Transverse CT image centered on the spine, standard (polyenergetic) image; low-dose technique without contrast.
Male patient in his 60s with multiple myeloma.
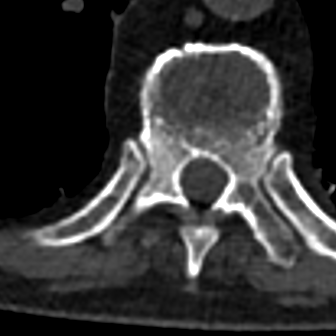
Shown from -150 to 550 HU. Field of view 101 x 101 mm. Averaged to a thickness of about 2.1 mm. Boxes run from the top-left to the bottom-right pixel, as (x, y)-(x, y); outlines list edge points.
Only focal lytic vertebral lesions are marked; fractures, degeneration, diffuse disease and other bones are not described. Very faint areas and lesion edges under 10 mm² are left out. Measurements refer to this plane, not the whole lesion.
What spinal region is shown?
The slice lies in the thoracic spine.
The slice cuts parts of T9 and T10.
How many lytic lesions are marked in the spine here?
Two lytic lesions.
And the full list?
- 33 x 22 mm lytic lesion, outline (203, 54) (239, 54) (261, 72) (269, 100) (252, 123) (248, 111) (217, 126) (187, 127) (174, 109) (163, 116) (163, 74); about 20 HU inside.
- 6 x 4 mm lytic lesion, at (238, 184)-(253, 201).